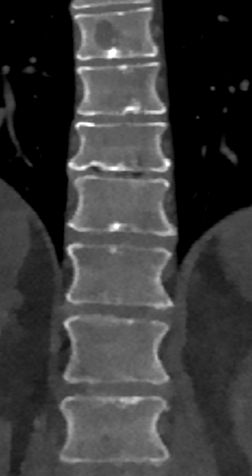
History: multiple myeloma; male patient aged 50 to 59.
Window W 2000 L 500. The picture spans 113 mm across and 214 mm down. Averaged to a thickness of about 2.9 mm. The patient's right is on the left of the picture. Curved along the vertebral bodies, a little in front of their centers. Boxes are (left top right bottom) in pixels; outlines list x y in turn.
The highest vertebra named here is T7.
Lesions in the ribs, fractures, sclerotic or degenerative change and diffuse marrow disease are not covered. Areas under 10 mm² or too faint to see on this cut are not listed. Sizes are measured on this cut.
Coronal CT reformat of the spine, 40 keV virtual monoenergetic image; low-dose technique without contrast.
Levels shown: T7 to L2.
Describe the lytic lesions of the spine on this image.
Focal lytic lesion, 13 by 10 mm, at (95 20 117 47).